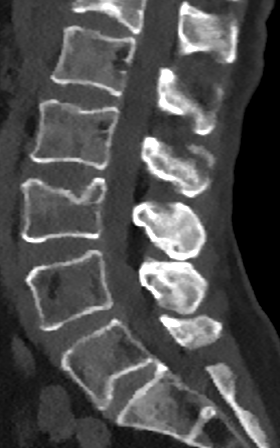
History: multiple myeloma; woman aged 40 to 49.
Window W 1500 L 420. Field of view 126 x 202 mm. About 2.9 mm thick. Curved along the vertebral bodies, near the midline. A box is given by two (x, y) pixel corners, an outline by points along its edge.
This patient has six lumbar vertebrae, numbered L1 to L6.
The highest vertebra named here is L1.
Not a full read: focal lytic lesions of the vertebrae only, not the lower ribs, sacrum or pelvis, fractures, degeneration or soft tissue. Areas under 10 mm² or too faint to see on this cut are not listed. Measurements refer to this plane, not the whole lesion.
Spine CT, sagittal reformat, virtual monoenergetic reconstruction at 40 keV; low-dose technique without contrast.
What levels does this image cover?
Vertebrae in view: L1 to L6.
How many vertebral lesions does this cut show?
Six lytic lesions.
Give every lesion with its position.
- Lytic lesion, 1.6 x 0.8 cm, outline (125, 45) (129, 45) (130, 47) (127, 54) (122, 59) (128, 66) (119, 72) (121, 77) (116, 78) (109, 71) (113, 69) (111, 66) (111, 59) (114, 59) (116, 52).
- Lytic lesion, 0.8 x 0.4 cm, at (72, 139)-(81, 155).
- Lytic lesion, 0.7 x 0.4 cm, seen as 2 separate areas, of which the first was measured, (97, 121)-(110, 130) and (95, 134)-(107, 139).
- Lytic lesion, 1.2 x 0.5 cm, at (48, 273)-(60, 298).
- Lytic lesion, 0.9 x 0.3 cm, at (70, 363)-(84, 377).
- Lytic lesion, 1.2 x 0.6 cm, at (118, 335)-(140, 356).